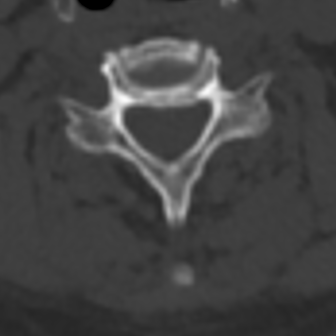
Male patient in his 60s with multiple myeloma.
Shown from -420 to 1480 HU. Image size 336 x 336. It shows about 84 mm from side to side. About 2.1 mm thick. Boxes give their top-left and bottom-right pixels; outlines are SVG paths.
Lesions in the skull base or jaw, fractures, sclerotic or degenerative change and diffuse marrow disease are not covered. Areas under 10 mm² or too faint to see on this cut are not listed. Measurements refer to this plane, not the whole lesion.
Axial CT of the spine, zoomed in, conventional image; low-dose, no contrast.
Region: cervical spine.
The slice cuts parts of C5 and C6.
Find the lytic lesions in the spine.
No lytic lesion was outlined on this cut.